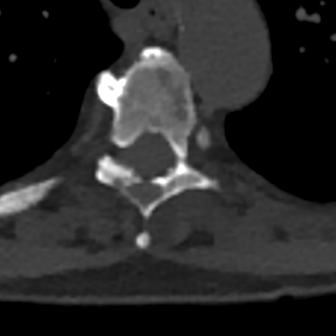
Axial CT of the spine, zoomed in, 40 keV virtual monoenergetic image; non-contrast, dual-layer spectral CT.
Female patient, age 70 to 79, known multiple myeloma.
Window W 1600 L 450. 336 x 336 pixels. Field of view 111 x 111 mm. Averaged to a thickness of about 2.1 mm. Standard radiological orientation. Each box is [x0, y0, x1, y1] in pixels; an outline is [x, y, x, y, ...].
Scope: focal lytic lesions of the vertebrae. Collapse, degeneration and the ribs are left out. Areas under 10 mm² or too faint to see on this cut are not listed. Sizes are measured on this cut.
Thoracic spine.
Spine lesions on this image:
| Label | Size on this cut | Position |
|---|---|---|
| focal lytic lesion | 11 mm | [128, 183, 160, 206] |
| focal lytic lesion | 6 mm | [158, 68, 168, 83] |